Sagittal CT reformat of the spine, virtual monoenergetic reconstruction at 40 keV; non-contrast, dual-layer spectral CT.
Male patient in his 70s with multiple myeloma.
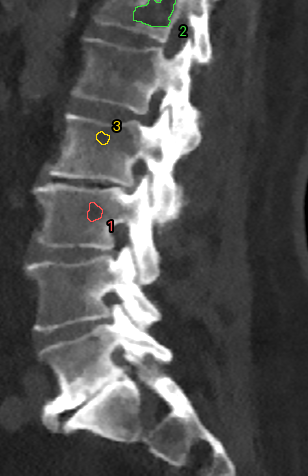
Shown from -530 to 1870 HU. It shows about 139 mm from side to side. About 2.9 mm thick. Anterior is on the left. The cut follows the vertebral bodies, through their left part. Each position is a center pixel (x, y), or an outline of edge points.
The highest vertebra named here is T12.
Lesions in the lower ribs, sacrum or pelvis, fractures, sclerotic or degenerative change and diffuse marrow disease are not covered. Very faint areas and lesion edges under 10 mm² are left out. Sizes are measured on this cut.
Vertebrae in view: T12 to L5.
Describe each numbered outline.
1. 8 by 6 mm focal osteolytic lesion, at center (94, 211).
2. Partly shown focal osteolytic lesion, at center (154, 12).
3. 5 by 4 mm focal osteolytic lesion, at center (102, 137).